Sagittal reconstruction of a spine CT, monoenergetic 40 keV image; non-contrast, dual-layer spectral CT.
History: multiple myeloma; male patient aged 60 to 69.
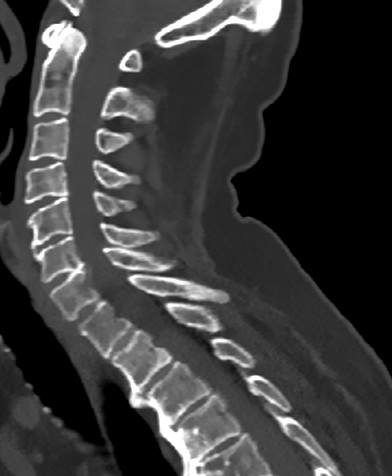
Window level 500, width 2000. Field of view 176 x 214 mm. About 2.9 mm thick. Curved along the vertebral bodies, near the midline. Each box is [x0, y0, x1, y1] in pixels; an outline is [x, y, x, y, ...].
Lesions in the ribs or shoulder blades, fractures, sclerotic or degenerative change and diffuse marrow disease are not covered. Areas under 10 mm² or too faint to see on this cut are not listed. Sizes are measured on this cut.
Levels shown: C1 to T5.
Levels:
C1: [42, 21, 141, 71]
C2: [34, 23, 152, 120]
C3: [29, 118, 132, 159]
C4: [25, 160, 137, 203]
C5: [27, 191, 133, 247]
C6: [34, 223, 158, 282]
C7: [49, 247, 170, 319]
T1: [79, 275, 228, 357]
T2: [112, 303, 220, 401]
T3: [134, 338, 254, 430]
T4: [162, 375, 291, 475]
T5: [196, 411, 336, 475]
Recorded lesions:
6 x 5 mm focal osteolytic lesion, at [113, 97, 126, 108].